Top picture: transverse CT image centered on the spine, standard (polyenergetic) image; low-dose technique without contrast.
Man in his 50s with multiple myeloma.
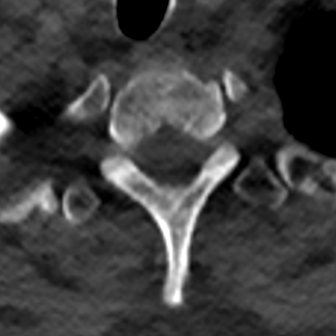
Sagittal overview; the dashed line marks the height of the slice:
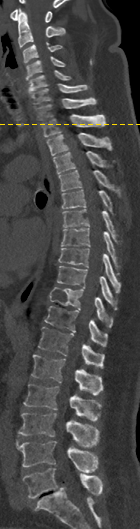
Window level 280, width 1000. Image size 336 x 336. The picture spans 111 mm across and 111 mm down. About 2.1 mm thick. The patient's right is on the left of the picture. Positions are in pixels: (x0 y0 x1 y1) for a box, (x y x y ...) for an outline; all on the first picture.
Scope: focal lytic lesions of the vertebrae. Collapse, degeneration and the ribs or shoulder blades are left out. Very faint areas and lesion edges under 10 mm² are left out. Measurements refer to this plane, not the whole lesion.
The slice cuts parts of T1 and T2.
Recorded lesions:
| Label | Size on this cut | Position |
|---|---|---|
| focal lytic lesion | 7 mm | (119 95 136 112) |